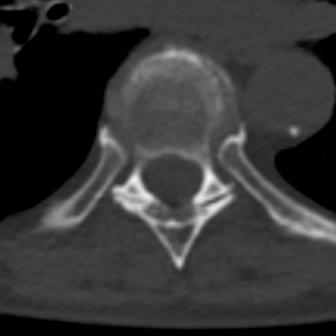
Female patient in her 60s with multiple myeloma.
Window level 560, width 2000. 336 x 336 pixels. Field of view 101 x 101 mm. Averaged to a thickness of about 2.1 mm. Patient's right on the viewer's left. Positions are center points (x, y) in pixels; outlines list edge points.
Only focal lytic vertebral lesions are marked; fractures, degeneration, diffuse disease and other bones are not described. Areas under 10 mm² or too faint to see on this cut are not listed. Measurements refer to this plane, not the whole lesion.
Axial CT slice, enlarged on the vertebra, standard (polyenergetic) image; non-contrast, dual-layer spectral CT.
The slice lies in the thoracic spine.
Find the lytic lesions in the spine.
No lytic lesion is recorded on this cut.